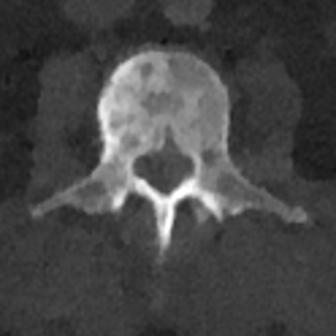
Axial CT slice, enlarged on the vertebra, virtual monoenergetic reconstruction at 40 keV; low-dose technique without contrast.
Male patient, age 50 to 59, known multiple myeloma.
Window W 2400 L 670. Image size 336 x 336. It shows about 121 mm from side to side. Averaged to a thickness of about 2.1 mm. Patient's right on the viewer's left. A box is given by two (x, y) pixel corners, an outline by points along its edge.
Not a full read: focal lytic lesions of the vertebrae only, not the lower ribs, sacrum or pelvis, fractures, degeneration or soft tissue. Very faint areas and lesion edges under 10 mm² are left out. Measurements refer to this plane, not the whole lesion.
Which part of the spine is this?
The slice lies in the lumbar spine.
This is L3.
L3 lies at (33, 49)-(305, 245).
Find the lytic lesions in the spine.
- 5 x 4 mm lytic lesion, at (141, 63)-(151, 75).
- 6 x 4 mm lytic lesion, at (203, 150)-(213, 165).